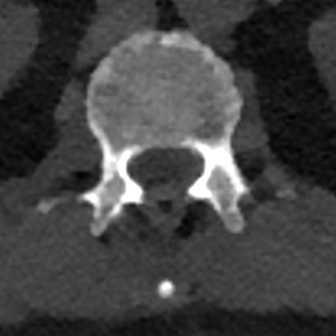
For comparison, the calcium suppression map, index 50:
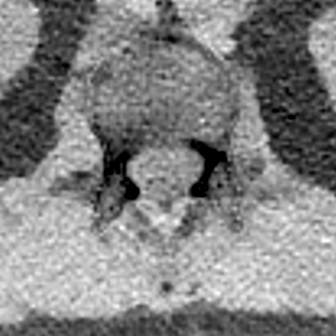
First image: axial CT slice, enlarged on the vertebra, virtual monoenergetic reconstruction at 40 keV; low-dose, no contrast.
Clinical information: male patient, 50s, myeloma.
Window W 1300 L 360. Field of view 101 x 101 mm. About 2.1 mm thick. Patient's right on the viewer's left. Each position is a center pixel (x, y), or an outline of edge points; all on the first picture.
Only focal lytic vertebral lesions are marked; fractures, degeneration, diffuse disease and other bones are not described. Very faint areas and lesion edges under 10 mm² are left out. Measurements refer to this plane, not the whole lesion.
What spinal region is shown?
Region: lumbar spine.
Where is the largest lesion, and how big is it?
No lytic lesion was outlined on this cut.